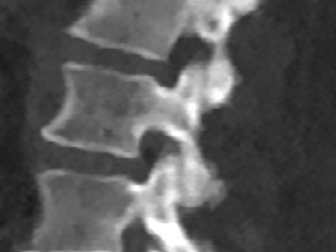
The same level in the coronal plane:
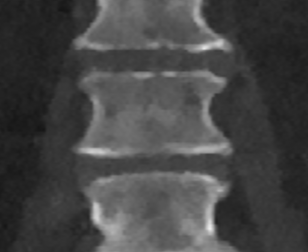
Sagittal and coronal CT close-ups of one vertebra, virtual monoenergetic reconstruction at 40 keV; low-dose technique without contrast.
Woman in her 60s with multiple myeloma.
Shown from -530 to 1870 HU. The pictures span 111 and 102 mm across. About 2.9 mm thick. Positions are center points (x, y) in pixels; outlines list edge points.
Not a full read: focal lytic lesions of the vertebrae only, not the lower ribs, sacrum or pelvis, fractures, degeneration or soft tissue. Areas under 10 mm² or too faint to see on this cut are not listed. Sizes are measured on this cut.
The pictures show the lumbar spine.
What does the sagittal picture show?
Osteolytic lesion, 0.9 x 0.5 cm, at center (113, 108).
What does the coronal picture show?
Osteolytic lesion, 0.5 x 0.5 cm, at center (111, 110).
Osteolytic lesion, 0.9 x 0.5 cm, at center (191, 95).
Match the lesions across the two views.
The lesion at center (113, 108) (sagittal) is the one at center (111, 110) (coronal): 8 mm front to back, 5 mm side to side, 6 mm tall.